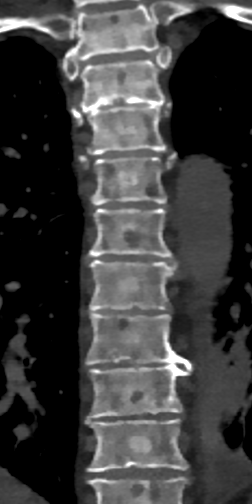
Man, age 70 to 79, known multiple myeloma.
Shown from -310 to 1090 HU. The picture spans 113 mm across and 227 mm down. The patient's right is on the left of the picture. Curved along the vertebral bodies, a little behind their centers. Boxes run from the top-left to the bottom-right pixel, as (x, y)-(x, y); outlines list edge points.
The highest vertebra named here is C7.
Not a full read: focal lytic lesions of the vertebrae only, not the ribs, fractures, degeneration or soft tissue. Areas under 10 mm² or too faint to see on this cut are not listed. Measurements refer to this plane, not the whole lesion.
Coronal reconstruction of a spine CT, virtual monoenergetic reconstruction at 40 keV; non-contrast, dual-layer spectral CT.
Vertebrae in view: C7 to T10.
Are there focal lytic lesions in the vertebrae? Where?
Focal lytic lesion, 0.5 x 0.2 cm, at (146, 91)-(157, 96). Focal lytic lesion, 0.7 x 0.4 cm, seen as 2 separate areas, of which the first was measured, (143, 115)-(151, 129) and (148, 135)-(155, 142). 0.6 x 0.5 cm focal lytic lesion, at (104, 165)-(114, 177). 0.6 x 0.5 cm focal lytic lesion, at (146, 184)-(158, 195). Focal lytic lesion, 0.9 x 0.7 cm, at (123, 231)-(140, 247). 0.5 x 0.4 cm focal lytic lesion, at (118, 319)-(127, 329). 1.0 x 0.4 cm focal lytic lesion, at (161, 432)-(170, 451). Focal lytic lesion, 0.6 x 0.5 cm, at (131, 485)-(142, 496). 0.7 x 0.4 cm focal lytic lesion, at (151, 485)-(160, 500).
In all, nine focal lytic lesions on this image.